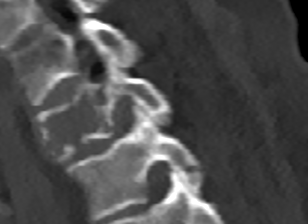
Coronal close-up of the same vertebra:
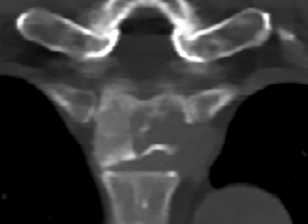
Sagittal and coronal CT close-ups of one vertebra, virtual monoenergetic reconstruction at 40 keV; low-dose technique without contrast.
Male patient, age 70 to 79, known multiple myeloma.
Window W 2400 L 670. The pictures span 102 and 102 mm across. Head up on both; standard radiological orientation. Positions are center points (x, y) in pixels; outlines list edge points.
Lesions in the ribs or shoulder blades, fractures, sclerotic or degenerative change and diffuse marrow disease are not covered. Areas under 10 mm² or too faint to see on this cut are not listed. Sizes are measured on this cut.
Cervical and thoracic spine.
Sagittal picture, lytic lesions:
Osteolytic lesion, 20 by 13 mm, outline (83, 96) (86, 96) (92, 103) (96, 117) (105, 122) (107, 129) (103, 130) (100, 127) (91, 132) (83, 132) (74, 141) (57, 142) (52, 138) (47, 122) (55, 115) (77, 105).
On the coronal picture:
Osteolytic lesion, 20 by 12 mm, outline (173, 107) (177, 107) (182, 113) (182, 120) (185, 124) (182, 140) (177, 144) (152, 143) (144, 150) (137, 152) (133, 148) (133, 139) (143, 138) (150, 128) (151, 118) (163, 117).
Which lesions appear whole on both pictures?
Sagittal center (77, 119) matches coronal center (159, 129); AP 20 mm, transverse 17 mm, craniocaudal 15 mm.